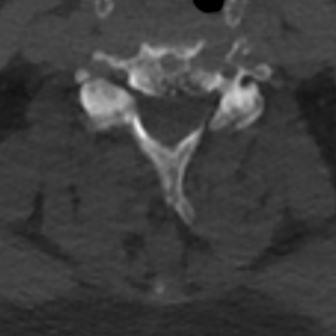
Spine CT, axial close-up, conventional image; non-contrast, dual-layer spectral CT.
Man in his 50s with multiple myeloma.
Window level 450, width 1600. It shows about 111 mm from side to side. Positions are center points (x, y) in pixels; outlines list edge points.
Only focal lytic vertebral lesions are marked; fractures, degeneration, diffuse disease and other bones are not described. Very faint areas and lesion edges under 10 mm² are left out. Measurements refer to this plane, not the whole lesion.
Cervical spine.
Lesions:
6 x 4 mm lytic lesion, at center (169, 61).
11 x 6 mm lytic lesion, outline (202, 51) (221, 52) (222, 67) (206, 68) (202, 65) (192, 65) (191, 61) (196, 59).